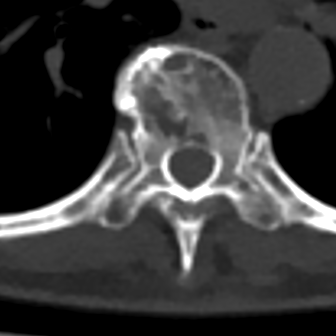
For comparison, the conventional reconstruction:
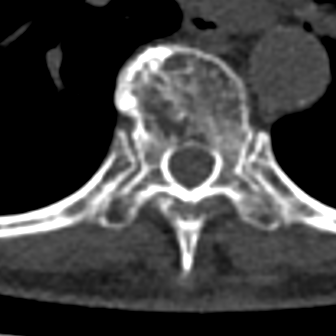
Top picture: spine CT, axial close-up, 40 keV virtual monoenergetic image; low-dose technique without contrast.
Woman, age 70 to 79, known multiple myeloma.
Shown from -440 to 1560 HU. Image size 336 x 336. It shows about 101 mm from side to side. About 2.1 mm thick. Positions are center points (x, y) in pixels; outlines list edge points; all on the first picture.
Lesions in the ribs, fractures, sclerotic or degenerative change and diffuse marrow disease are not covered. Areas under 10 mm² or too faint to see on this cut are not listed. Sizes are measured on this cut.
The slice lies in the thoracic spine.
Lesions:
| Finding | Size | Location |
|---|---|---|
| osteolytic lesion | 18 x 8 mm | outline (149, 87) (155, 87) (160, 98) (172, 104) (175, 119) (185, 120) (186, 132) (182, 137) (164, 134) (154, 118) (145, 111) (141, 99) |
| osteolytic lesion | 8 x 5 mm | outline (178, 54) (185, 55) (185, 66) (180, 70) (166, 70) (165, 61) |
| osteolytic lesion | 5 x 3 mm | center (207, 64) |